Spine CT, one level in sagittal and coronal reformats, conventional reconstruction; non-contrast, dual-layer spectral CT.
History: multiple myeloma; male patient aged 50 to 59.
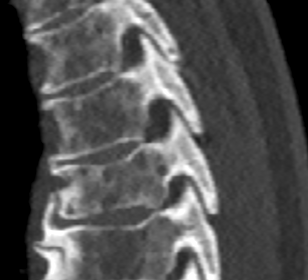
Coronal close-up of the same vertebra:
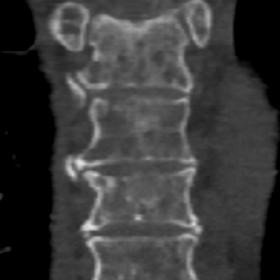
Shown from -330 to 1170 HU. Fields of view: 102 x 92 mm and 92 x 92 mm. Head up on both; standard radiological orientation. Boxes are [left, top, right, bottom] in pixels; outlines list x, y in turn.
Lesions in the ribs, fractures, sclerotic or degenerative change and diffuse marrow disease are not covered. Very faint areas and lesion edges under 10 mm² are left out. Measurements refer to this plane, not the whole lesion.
The pictures show the thoracic spine.
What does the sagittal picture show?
Partly shown focal lytic lesion, at [48, 0, 67, 11]. 9 x 7 mm focal lytic lesion, in 2 parts (size of the first), outline [73, 55, 88, 58, 92, 65, 90, 70, 85, 71, 83, 66, 77, 66, 77, 73, 68, 76, 65, 72, 65, 62] and outline [64, 30, 83, 30, 84, 37, 89, 41, 78, 42, 71, 39, 66, 43, 63, 37, 55, 42, 54, 36]; attenuation near 80 HU. Focal lytic lesion, 21 x 16 mm, outline [101, 92, 106, 93, 104, 97, 110, 104, 117, 105, 124, 111, 127, 116, 127, 127, 118, 136, 95, 144, 82, 135, 82, 131, 73, 124, 65, 112, 68, 110, 78, 112, 82, 109, 83, 103, 96, 99]; attenuation near 80 HU. Focal lytic lesion, 7 x 4 mm, at [102, 192, 119, 208]. Focal lytic lesion, 4 x 3 mm, at [135, 156, 145, 167]. Partly shown focal lytic lesion, outline [105, 230, 142, 230, 147, 233, 144, 240, 139, 242, 139, 250, 133, 261, 141, 267, 135, 279, 103, 279, 98, 261, 86, 266, 85, 259, 97, 260, 99, 253, 93, 249, 83, 251, 82, 234, 88, 232, 95, 240]; attenuation near 60 HU.
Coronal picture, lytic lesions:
Focal lytic lesion, 8 x 4 mm, in 3 parts (size of the first), [132, 60, 145, 84], [164, 65, 184, 80] and [150, 51, 163, 62]. 18 x 15 mm focal lytic lesion, outline [110, 108, 131, 122, 130, 132, 137, 139, 134, 145, 135, 151, 122, 153, 119, 150, 113, 150, 103, 158, 91, 159, 90, 152, 106, 136, 98, 119]; attenuation near 70 HU. Focal lytic lesion, 16 x 12 mm, outline [174, 105, 183, 106, 183, 114, 175, 127, 180, 135, 180, 145, 174, 148, 163, 142, 150, 142, 144, 135, 150, 132, 162, 132, 164, 130, 162, 123, 168, 114, 166, 108]; attenuation near 90 HU. Focal lytic lesion, 6 x 4 mm, at [159, 193, 171, 209]. Focal lytic lesion, partly shown, outline [151, 245, 165, 253, 164, 256, 156, 258, 163, 269, 167, 269, 172, 264, 170, 250, 175, 251, 183, 265, 177, 274, 178, 279, 154, 277, 144, 271, 139, 264, 121, 255, 127, 251, 135, 251]; attenuation near 60 HU.
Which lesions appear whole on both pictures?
Sagittal [65, 92, 127, 144] matches coronal [89, 108, 137, 159]; AP 21 mm, transverse 16 mm, craniocaudal 17 mm.